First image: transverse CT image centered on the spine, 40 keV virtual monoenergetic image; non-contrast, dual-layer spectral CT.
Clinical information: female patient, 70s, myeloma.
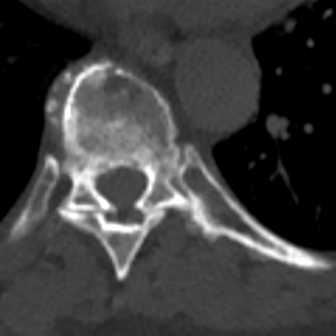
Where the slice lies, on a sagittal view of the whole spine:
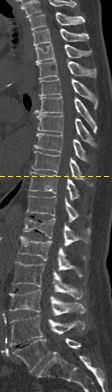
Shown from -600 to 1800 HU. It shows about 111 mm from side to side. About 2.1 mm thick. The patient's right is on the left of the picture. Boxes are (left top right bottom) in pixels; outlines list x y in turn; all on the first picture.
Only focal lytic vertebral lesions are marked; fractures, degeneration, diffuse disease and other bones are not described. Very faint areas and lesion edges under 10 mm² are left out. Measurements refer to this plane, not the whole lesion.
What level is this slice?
The slice cuts parts of T9 and T10.
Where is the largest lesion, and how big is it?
Focal lytic lesion, 8 x 5 mm, at (104 76 125 91).